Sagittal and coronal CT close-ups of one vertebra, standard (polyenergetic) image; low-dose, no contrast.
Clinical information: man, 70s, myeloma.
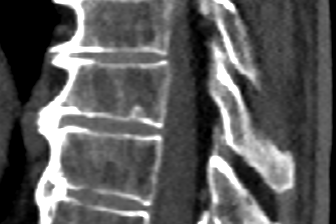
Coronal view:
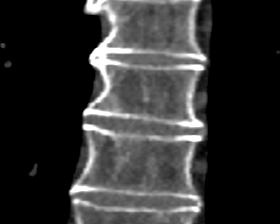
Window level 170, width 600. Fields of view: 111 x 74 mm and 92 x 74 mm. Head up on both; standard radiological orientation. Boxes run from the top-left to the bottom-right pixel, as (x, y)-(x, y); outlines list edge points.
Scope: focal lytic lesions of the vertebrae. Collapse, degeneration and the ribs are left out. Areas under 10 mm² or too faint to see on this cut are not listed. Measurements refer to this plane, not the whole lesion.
The pictures show the thoracic spine.
Centered on T8. Neighbors in view: T7, T9 and T10.
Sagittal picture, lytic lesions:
- Lytic lesion, 1.4 x 0.8 cm, at (92, 71)-(116, 110).
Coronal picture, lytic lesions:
- Lytic lesion, 1.2 x 0.9 cm, at (113, 71)-(142, 107).
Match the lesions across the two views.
Sagittal (92, 71)-(116, 110) matches coronal (113, 71)-(142, 107); AP 8 mm, transverse 10 mm, craniocaudal 13 mm.